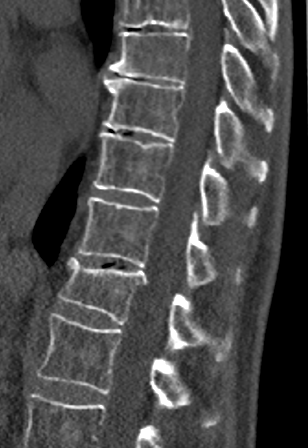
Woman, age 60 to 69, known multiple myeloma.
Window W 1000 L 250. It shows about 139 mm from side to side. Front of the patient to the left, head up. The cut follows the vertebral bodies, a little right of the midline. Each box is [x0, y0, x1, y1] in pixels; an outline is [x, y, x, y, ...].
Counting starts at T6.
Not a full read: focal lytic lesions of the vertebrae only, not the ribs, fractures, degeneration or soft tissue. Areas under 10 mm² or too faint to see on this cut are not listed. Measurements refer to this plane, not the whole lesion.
Sagittal reconstruction of a spine CT, standard (polyenergetic) image; low-dose technique without contrast.
Levels shown: T6 to L2.
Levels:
T6: [259, 0, 276, 36]; T7: [122, 0, 278, 64]; T8: [110, 32, 272, 130]; T9: [104, 78, 267, 181]; T10: [93, 132, 256, 224]; T11: [78, 197, 239, 287]; T12: [59, 259, 230, 359]; L1: [38, 315, 217, 425]; L2: [23, 395, 162, 447]
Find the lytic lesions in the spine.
13 mm focal osteolytic lesion, at [113, 147, 125, 175]. Focal osteolytic lesion, 10 mm, seen as 2 separate areas, of which the first was measured, [49, 414, 61, 433] and [32, 408, 39, 424].
Summary: two focal osteolytic lesions. Largest: 13 mm.